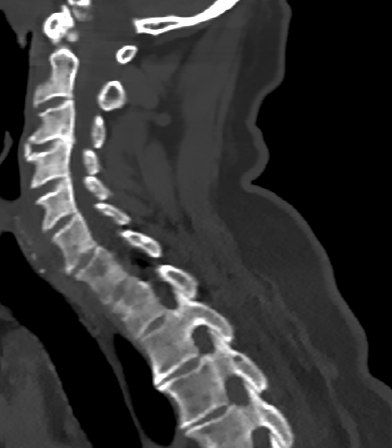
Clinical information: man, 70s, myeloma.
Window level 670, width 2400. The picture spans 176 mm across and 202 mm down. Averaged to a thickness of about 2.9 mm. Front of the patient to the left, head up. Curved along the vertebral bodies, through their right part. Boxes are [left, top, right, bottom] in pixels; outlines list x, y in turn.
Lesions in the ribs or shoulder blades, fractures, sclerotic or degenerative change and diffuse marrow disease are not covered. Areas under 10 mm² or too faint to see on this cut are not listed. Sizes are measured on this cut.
Sagittal CT reformat of the spine, virtual monoenergetic reconstruction at 40 keV; non-contrast, dual-layer spectral CT.
Levels shown: C1 to T4.
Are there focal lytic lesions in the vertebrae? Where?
Lytic lesion, 8 x 6 mm, at [92, 261, 104, 275].